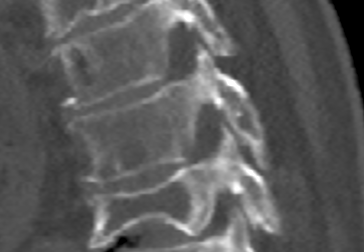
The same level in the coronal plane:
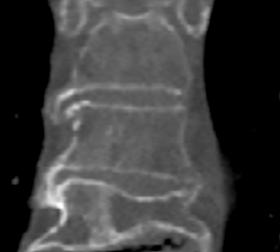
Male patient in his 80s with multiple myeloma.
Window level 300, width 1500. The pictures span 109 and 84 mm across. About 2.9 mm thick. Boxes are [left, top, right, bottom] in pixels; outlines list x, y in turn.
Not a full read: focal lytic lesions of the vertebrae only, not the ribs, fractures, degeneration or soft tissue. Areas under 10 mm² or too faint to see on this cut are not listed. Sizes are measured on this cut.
Spine CT, one level in sagittal and coronal reformats, conventional reconstruction; unenhanced low-dose dual-energy scan.
Thoracic spine.
Centered on T8. Neighbors in view: T6, T7, T9 and T10.
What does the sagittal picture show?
- Focal lytic lesion, partly visible, at [59, 0, 96, 19].
- Focal lytic lesion, 11 x 4 mm, at [74, 51, 89, 85].
- Focal lytic lesion, 6 x 3 mm, at [94, 44, 113, 55].
- Focal lytic lesion, 9 x 7 mm, at [120, 142, 145, 169].
- Focal lytic lesion, 26 x 11 mm, outline [174, 183, 178, 183, 187, 193, 187, 212, 181, 218, 174, 217, 167, 211, 143, 211, 114, 229, 107, 228, 111, 200, 134, 200, 143, 194, 153, 194].
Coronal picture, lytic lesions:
Focal lytic lesion, 7 x 4 mm, at [77, 54, 91, 77].
Focal lytic lesion, 8 x 7 mm, at [163, 63, 186, 86].
Focal lytic lesion, 7 x 4 mm, at [77, 118, 92, 140].
Focal lytic lesion, 10 x 8 mm, at [151, 145, 177, 172].
Focal lytic lesion, 11 x 8 mm, at [54, 216, 89, 244].
Focal lytic lesion, 27 x 11 mm, at [111, 195, 196, 232].
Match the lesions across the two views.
The lesion at [94, 44, 113, 55] (sagittal) is the one at [163, 63, 186, 86] (coronal): 6 mm front to back, 7 mm side to side, 7 mm tall.
The lesion at [120, 142, 145, 169] (sagittal) is the one at [151, 145, 177, 172] (coronal): 8 mm front to back, 8 mm side to side, 8 mm tall.
The lesion at [107, 183, 187, 229] (sagittal) is the one at [111, 195, 196, 232] (coronal): 24 mm front to back, 26 mm side to side, 14 mm tall.